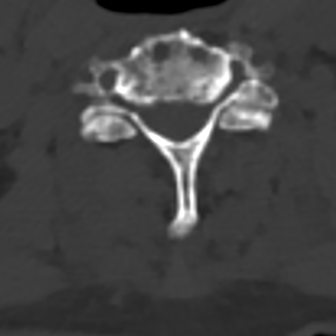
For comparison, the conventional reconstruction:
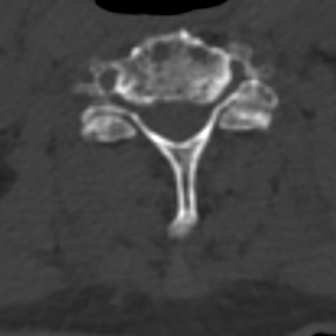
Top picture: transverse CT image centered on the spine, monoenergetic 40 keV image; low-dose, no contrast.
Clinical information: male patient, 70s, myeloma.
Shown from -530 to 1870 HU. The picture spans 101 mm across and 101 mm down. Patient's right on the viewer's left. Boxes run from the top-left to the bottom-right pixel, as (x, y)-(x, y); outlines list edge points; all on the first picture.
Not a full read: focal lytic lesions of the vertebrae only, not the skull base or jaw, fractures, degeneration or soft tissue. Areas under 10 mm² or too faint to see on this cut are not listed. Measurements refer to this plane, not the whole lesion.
The slice lies in the cervical spine.
Levels in the slice: C5 and C6.
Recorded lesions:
Focal lytic lesion, 0.7 x 0.5 cm, at (151, 42)-(170, 60).
Focal lytic lesion, 0.6 x 0.4 cm, at (188, 48)-(207, 61).